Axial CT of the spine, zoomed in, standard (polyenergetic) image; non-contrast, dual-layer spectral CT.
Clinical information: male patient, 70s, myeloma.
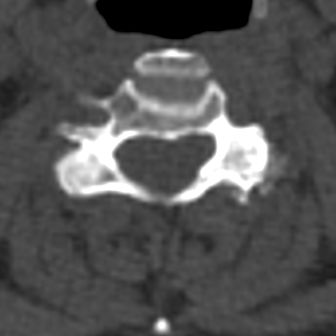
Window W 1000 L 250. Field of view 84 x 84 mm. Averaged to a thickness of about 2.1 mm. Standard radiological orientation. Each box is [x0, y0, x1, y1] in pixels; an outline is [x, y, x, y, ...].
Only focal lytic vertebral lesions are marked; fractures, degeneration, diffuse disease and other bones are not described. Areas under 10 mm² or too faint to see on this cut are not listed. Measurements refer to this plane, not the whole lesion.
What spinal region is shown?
Cervical spine.
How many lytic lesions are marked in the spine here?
One lytic lesion.
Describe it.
0.6 x 0.4 cm lytic lesion, at [111, 96, 133, 111].